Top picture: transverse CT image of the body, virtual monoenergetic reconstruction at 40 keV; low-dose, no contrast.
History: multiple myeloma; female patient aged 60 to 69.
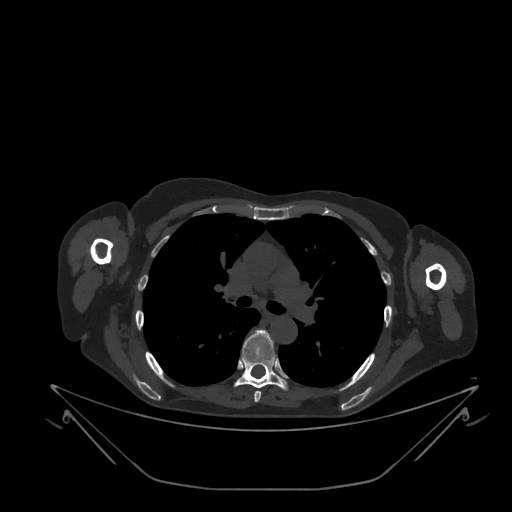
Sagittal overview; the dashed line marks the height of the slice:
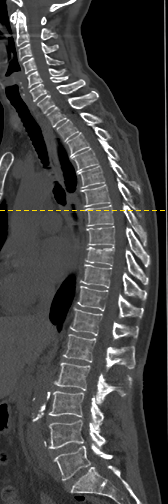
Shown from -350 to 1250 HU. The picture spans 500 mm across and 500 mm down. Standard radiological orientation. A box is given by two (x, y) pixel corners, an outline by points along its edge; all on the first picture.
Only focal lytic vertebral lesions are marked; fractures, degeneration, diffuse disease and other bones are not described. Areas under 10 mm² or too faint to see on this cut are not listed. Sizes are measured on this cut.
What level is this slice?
The slice cuts parts of T6 and T7.
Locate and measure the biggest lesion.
No lytic lesion is recorded on this cut.